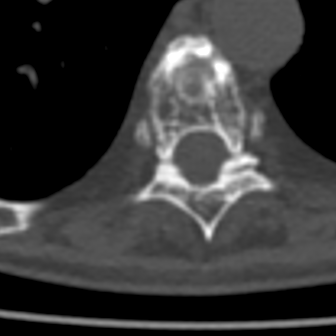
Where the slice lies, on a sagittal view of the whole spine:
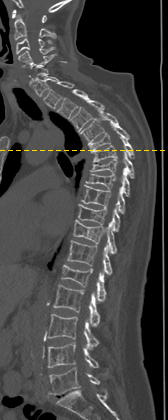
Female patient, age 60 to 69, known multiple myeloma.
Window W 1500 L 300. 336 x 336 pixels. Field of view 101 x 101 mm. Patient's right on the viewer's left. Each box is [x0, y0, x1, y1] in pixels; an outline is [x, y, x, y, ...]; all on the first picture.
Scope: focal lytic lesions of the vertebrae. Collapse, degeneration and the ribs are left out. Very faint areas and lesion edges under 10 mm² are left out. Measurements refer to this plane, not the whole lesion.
Top picture: transverse CT image centered on the spine, standard (polyenergetic) image; low-dose technique without contrast.
The slice cuts parts of T5 and T6.
Lesions:
[{"label": "lytic lesion", "size": "1.0 x 0.4 cm", "location": "[157, 88, 175, 118]"}]